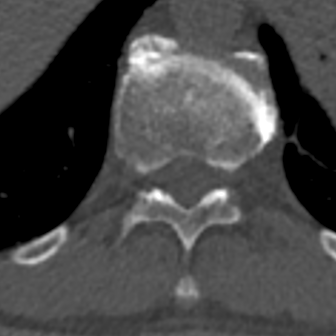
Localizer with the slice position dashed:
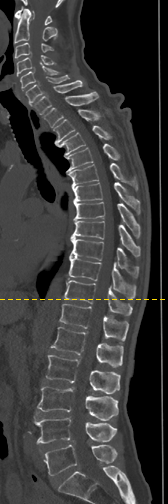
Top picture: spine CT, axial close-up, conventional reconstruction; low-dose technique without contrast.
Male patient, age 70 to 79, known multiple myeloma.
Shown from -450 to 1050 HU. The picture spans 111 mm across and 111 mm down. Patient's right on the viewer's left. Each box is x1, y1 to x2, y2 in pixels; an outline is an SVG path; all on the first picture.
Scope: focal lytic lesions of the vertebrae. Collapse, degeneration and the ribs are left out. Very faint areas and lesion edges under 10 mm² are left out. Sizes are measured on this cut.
Levels in the slice: T10 and T11.
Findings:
No lytic lesion is recorded on this cut.